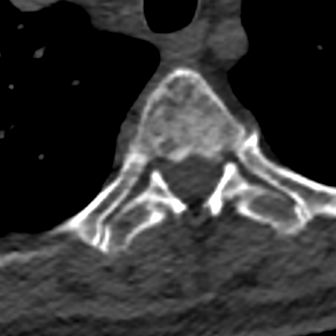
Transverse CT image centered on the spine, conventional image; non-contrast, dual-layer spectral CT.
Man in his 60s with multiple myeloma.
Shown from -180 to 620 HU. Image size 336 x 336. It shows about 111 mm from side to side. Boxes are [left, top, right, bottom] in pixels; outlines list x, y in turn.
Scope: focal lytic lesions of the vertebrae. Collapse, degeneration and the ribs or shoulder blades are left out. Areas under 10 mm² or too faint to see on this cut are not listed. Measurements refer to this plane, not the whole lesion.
Region: thoracic spine.
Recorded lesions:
1.4 x 0.8 cm focal lytic lesion, seen as 2 separate areas, of which the first was measured, outline [188, 84, 193, 87, 190, 96, 184, 105, 176, 110, 175, 117, 172, 120, 166, 120, 166, 107, 155, 104, 160, 98, 181, 100, 183, 87] and [192, 98, 211, 114]. 0.6 x 0.4 cm focal lytic lesion, at [162, 139, 175, 153].
Total: two focal lytic lesions. Largest: 1.4 x 0.8 cm.